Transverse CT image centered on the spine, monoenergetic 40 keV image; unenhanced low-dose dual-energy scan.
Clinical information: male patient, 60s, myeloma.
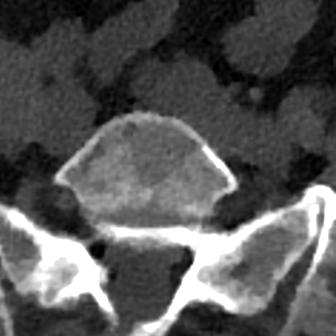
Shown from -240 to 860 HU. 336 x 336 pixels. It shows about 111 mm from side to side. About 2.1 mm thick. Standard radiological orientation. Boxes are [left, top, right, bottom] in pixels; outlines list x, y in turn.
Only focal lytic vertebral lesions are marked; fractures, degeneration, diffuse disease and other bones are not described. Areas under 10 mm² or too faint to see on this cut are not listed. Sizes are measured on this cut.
The slice lies in the lumbar spine.
This is L5.
L5 lies at [54, 114, 235, 213].
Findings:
11 by 4 mm lytic lesion, at [82, 142, 104, 170].
In all, one lytic lesion on this image.